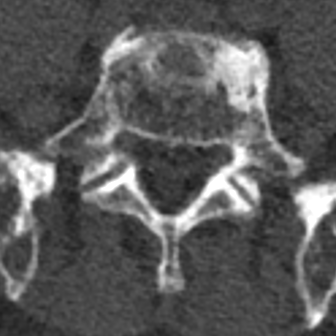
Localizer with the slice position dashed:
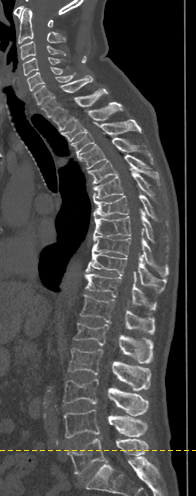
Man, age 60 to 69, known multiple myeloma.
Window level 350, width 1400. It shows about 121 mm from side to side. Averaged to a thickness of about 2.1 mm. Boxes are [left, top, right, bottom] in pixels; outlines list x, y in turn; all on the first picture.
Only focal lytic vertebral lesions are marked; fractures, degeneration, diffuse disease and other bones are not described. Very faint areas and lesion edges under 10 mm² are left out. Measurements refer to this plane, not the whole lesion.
First image: axial CT slice, enlarged on the vertebra, conventional reconstruction; unenhanced low-dose dual-energy scan.
Level: L5.
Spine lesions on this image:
- 24 mm lytic lesion, outline [138, 80, 142, 87, 158, 95, 165, 113, 170, 110, 174, 98, 180, 98, 183, 101, 183, 114, 188, 115, 189, 118, 179, 133, 174, 134, 171, 129, 153, 132, 149, 128, 147, 117, 139, 118, 134, 111, 129, 117, 127, 116, 127, 107, 138, 93, 136, 86]; mean about 0 HU.